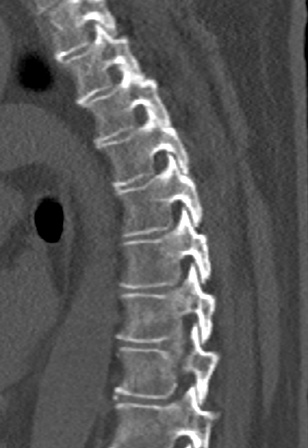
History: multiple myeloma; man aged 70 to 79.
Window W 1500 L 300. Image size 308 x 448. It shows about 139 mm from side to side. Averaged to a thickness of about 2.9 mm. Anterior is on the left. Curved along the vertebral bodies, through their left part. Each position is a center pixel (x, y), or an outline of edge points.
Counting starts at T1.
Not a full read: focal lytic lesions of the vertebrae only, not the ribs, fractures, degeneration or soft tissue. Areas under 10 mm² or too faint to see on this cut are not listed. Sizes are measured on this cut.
Sagittal CT reformat of the spine, standard (polyenergetic) image; unenhanced low-dose dual-energy scan.
Vertebrae in view: T1 to T10.
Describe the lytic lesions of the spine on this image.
No lytic lesion is recorded on this cut.